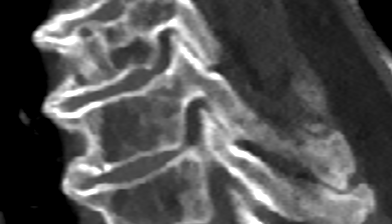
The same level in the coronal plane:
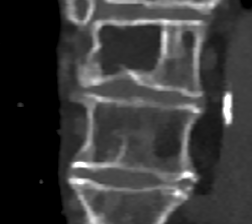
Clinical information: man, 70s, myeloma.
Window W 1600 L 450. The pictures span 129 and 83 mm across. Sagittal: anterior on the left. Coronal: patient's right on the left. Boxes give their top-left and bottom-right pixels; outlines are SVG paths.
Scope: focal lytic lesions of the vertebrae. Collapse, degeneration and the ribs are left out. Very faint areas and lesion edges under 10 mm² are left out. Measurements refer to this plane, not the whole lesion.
Spine CT, one level in sagittal and coronal reformats, monoenergetic 40 keV image; low-dose, no contrast.
Thoracic spine.
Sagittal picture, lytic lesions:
[{"label": "focal osteolytic lesion", "size": "13 mm", "location": "seen as 2 separate areas, of which the first was measured, x1=111 y1=39 x2=150 y2=68 and x1=107 y1=29 x2=118 y2=41"},
{"label": "focal osteolytic lesion", "size": "20 mm", "location": "x1=98 y1=104 x2=139 y2=161"},
{"label": "focal osteolytic lesion", "size": "6 mm", "location": "x1=162 y1=105 x2=180 y2=116"},
{"label": "focal osteolytic lesion", "size": "15 mm", "location": "outline M120 189L127 191L129 197L127 204L132 205L137 212L140 210L137 202L140 197L149 198L156 208L154 214L146 215L139 211L136 215H131L128 213L127 205H123L119 212L114 210L113 196Z"},
{"label": "focal osteolytic lesion", "size": "11 mm", "location": "x1=159 y1=186 x2=180 y2=215"}]
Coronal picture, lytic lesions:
[{"label": "focal osteolytic lesion", "size": "24 mm", "location": "seen as 2 separate areas, of which the first was measured, outline M103 26L120 29L159 26L160 54L154 67L150 70L123 67L114 74L102 73L101 66L96 62V54L102 46L99 32Z and x1=182 y1=31 x2=192 y2=62"},
{"label": "focal osteolytic lesion", "size": "18 mm", "location": "seen as 2 separate areas, of which the first was measured, x1=93 y1=106 x2=123 y2=161 and x1=155 y1=113 x2=181 y2=162"},
{"label": "focal osteolytic lesion", "size": "partly visible", "location": "seen as 2 separate areas, x1=111 y1=200 x2=153 y2=223 and x1=95 y1=194 x2=104 y2=210"}]